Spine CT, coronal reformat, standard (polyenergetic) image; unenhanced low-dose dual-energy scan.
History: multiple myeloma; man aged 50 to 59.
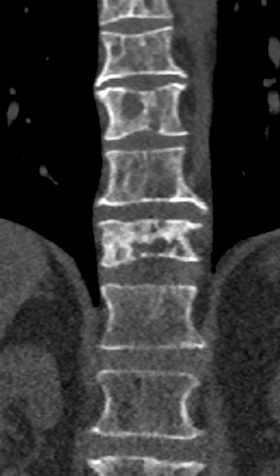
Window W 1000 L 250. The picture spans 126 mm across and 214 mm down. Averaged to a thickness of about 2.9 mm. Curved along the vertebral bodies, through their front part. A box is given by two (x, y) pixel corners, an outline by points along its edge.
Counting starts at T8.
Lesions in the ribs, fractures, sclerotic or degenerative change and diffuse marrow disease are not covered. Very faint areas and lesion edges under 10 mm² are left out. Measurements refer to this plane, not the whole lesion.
The image shows T8 to L3.
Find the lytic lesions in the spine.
Osteolytic lesion, partly visible, at (144, 0)-(152, 9). 13 x 8 mm osteolytic lesion, seen as 3 separate areas, of which the first was measured, outline (127, 51) (132, 52) (136, 58) (141, 59) (147, 69) (134, 70) (129, 66) (120, 65) (120, 59) (128, 54), (153, 53)-(167, 69) and (111, 39)-(121, 54); attenuation near 100 HU. Osteolytic lesion, 12 x 10 mm, outline (127, 92) (136, 93) (139, 97) (139, 101) (143, 105) (143, 108) (134, 118) (127, 118) (122, 113) (122, 99); attenuation near 50 HU. Osteolytic lesion, 9 x 5 mm, at (149, 111)-(160, 130). Osteolytic lesion, 12 x 3 mm, at (116, 159)-(123, 184). Osteolytic lesion, 14 x 5 mm, at (129, 161)-(140, 190); attenuation near 90 HU. Osteolytic lesion, 18 x 13 mm, outline (156, 161) (162, 162) (164, 170) (160, 176) (173, 181) (173, 192) (166, 197) (147, 197) (144, 194) (144, 186) (148, 179) (157, 176) (151, 168) (152, 163); attenuation near 40 HU. Osteolytic lesion, 20 x 6 mm, outline (159, 239) (163, 239) (168, 246) (173, 241) (176, 241) (176, 244) (175, 246) (170, 245) (165, 250) (157, 253) (142, 251) (136, 256) (134, 254) (134, 243) (144, 245); attenuation near 20 HU. Osteolytic lesion, 13 x 8 mm, outline (122, 401) (128, 401) (130, 406) (135, 410) (129, 418) (128, 426) (125, 429) (121, 429) (118, 426) (118, 419) (116, 417); attenuation near 0 HU.
In all, nine osteolytic lesions on this image.